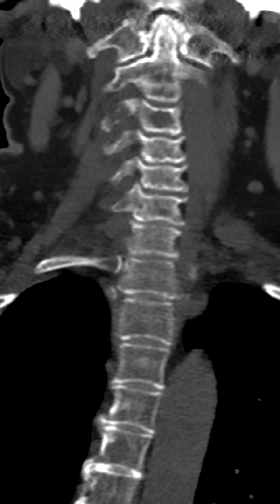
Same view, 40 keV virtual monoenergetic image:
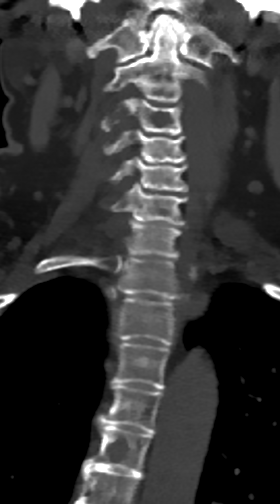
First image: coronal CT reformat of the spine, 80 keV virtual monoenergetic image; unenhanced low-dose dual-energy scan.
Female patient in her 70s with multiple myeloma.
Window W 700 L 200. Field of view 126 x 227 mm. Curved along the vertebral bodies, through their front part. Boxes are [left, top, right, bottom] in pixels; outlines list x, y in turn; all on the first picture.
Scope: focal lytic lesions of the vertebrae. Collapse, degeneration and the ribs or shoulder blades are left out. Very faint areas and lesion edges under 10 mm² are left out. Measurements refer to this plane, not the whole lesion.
The image shows C1 to T6.
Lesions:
4 mm lytic lesion, at [165, 75, 173, 82].
12 mm lytic lesion, at [146, 112, 173, 126].
6 mm lytic lesion, at [156, 207, 168, 215].
13 mm lytic lesion, at [106, 436, 129, 462].